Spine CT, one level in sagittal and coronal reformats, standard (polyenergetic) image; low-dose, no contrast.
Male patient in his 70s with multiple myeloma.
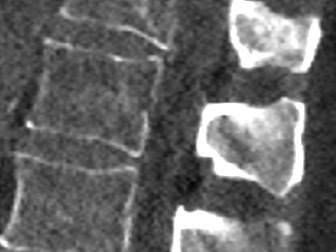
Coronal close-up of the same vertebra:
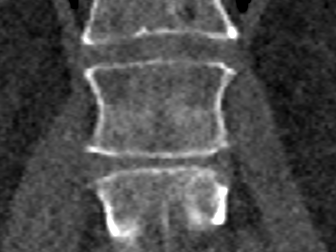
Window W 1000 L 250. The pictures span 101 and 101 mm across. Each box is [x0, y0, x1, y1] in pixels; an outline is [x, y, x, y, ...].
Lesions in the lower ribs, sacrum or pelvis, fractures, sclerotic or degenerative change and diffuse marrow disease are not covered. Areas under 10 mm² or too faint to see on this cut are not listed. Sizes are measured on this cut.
The pictures show the thoracic and lumbar spine.
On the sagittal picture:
No lytic lesion is recorded on this cut.
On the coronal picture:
| Label | Size on this cut | Position |
|---|---|---|
| lytic lesion | partly shown | [180, 0, 194, 19] |